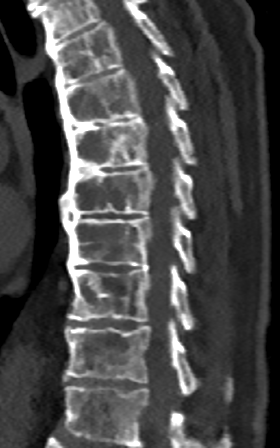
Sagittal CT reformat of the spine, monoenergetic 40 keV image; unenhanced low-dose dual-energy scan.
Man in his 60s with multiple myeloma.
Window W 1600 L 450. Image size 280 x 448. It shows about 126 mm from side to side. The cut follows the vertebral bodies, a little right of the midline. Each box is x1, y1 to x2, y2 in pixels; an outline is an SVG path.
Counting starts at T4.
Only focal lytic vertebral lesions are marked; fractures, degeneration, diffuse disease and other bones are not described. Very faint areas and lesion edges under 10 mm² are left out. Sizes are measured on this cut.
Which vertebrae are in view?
Levels shown: T4 to T12.
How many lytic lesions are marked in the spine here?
Six osteolytic lesions.
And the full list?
- Osteolytic lesion, 11 x 7 mm, at x1=65 y1=58 x2=87 y2=77.
- Osteolytic lesion, 11 x 5 mm, at x1=89 y1=96 x2=105 y2=116.
- Osteolytic lesion, 18 x 14 mm, at x1=77 y1=131 x2=113 y2=162.
- Osteolytic lesion, 24 x 15 mm, seen as 2 separate areas, of which the first was measured, x1=75 y1=178 x2=123 y2=210 and x1=127 y1=183 x2=137 y2=201.
- Osteolytic lesion, 22 x 14 mm, seen as 2 separate areas, of which the first was measured, outline M83 224L95 229L119 224L124 229L118 239L98 236L97 242L104 246L87 255L84 250L80 249V246L87 245L90 242L80 240L77 232V227Z and x1=104 y1=249 x2=122 y2=260.
- Osteolytic lesion, 12 x 7 mm, seen as 2 separate areas, of which the first was measured, x1=103 y1=278 x2=126 y2=296 and x1=82 y1=278 x2=100 y2=306.